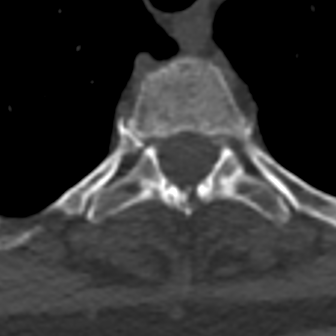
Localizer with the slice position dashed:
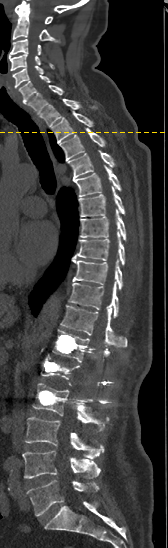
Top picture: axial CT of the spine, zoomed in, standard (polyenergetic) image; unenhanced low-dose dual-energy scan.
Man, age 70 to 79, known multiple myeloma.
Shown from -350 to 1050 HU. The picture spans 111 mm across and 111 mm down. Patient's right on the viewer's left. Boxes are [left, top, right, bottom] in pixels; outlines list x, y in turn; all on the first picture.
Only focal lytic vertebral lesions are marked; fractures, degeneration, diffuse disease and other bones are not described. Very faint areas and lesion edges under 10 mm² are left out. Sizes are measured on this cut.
The slice cuts parts of T2 and T3.
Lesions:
No lytic lesion was outlined on this cut.